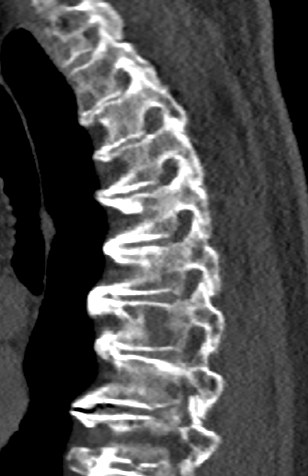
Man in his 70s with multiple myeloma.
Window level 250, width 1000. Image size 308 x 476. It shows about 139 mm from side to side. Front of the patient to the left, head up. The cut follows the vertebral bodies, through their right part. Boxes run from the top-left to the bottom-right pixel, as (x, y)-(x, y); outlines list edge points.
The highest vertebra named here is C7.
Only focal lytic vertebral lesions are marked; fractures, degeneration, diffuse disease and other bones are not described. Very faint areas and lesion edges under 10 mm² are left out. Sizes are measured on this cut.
Spine CT, sagittal reformat, conventional reconstruction; low-dose technique without contrast.
Vertebrae in view: C7 to T10.
Spine lesions on this image:
8 by 6 mm lytic lesion, seen as 2 separate areas, of which the first was measured, (58, 16)-(72, 31) and (58, 43)-(70, 57). Lytic lesion, 8 by 6 mm, at (81, 92)-(93, 110). 5 by 3 mm lytic lesion, at (82, 71)-(89, 80). 8 by 6 mm lytic lesion, at (96, 60)-(110, 78). 6 by 4 mm lytic lesion, at (138, 172)-(148, 180). 16 by 5 mm lytic lesion, at (144, 272)-(176, 288). Lytic lesion, 20 by 12 mm, at (144, 307)-(176, 346). Lytic lesion, 7 by 5 mm, at (166, 384)-(176, 398).
Summary: eight lytic lesions. The largest measures 20 by 12 mm.